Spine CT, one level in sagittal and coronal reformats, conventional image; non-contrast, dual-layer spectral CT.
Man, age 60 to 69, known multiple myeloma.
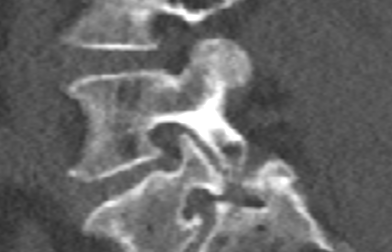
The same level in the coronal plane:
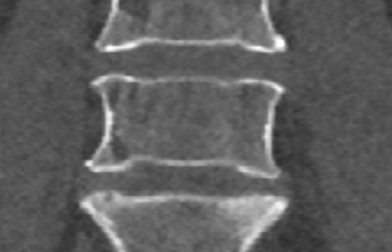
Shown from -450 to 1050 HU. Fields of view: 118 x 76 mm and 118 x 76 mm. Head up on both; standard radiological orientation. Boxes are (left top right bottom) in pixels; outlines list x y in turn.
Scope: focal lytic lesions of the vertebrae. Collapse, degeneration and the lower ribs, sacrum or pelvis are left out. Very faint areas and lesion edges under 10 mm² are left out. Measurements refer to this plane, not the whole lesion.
Region: lumbar spine.
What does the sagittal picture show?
Partly shown osteolytic lesion, at (182 0 209 8).
8 x 7 mm osteolytic lesion, at (118 81 140 104).
7 x 5 mm osteolytic lesion, at (118 136 135 158).
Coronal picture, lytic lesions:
Partly shown osteolytic lesion, at (122 0 147 19).
6 x 3 mm osteolytic lesion, at (109 84 118 104).
7 x 5 mm osteolytic lesion, at (112 137 127 159).
8 x 5 mm osteolytic lesion, at (239 86 264 106).
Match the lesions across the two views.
Sagittal (118 81 140 104) matches coronal (109 84 118 104); AP 7 mm, transverse 3 mm, craniocaudal 7 mm.
The lesion at (118 136 135 158) (sagittal) is the one at (112 137 127 159) (coronal): 5 mm front to back, 5 mm side to side, 7 mm tall.